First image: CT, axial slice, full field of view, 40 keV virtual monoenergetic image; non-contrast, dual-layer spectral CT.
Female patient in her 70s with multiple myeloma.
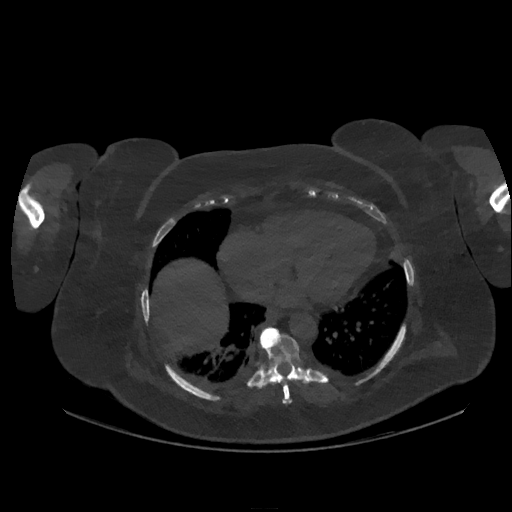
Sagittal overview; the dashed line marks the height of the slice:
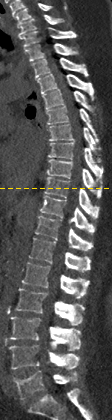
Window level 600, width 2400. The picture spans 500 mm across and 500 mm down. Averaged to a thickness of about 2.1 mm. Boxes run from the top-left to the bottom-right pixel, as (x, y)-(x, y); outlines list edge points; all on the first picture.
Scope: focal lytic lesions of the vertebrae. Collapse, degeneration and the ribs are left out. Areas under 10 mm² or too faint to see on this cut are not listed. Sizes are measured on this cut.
Levels in the slice: T8 and T9.
Recorded lesions:
| Label | Size on this cut | Position |
|---|---|---|
| osteolytic lesion | 13 x 9 mm | in 2 parts (size of the first), (271, 346)-(282, 355) and (269, 358)-(273, 362) |
| osteolytic lesion | 8 x 6 mm | (291, 358)-(297, 365) |